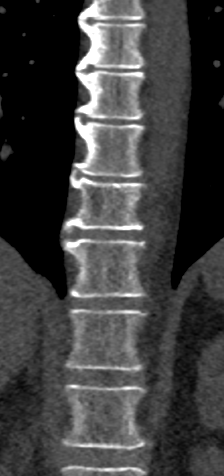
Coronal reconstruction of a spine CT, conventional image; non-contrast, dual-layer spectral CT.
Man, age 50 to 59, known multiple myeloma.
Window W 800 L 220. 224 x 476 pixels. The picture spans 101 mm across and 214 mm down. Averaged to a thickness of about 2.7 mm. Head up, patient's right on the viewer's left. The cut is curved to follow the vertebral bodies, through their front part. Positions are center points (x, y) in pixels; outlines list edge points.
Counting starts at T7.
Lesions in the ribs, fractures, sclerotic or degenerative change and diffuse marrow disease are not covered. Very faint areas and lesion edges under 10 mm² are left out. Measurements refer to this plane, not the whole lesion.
Levels shown: T7 to L3.
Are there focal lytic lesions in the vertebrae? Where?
[{"label": "focal osteolytic lesion", "size": "8 x 5 mm", "location": "center (120, 94)"},
{"label": "focal osteolytic lesion", "size": "12 x 7 mm", "location": "outline (90, 188) (98, 188) (102, 197) (102, 202) (97, 214) (93, 214) (87, 207) (90, 204) (90, 196) (87, 193)"},
{"label": "focal osteolytic lesion", "size": "9 x 5 mm", "location": "center (113, 276)"}]